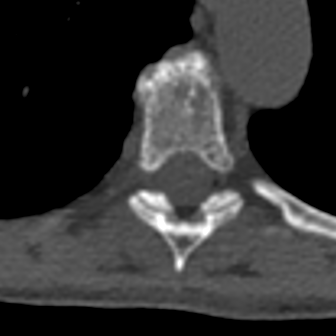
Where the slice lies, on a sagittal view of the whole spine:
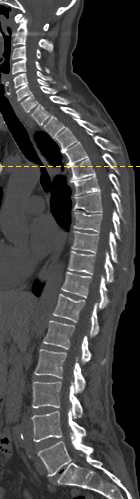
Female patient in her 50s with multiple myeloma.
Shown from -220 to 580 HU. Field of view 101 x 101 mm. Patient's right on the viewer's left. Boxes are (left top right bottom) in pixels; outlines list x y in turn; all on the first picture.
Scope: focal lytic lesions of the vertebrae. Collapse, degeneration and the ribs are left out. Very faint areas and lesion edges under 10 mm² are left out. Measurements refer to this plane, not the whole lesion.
First image: axial CT slice, enlarged on the vertebra, 120 keV virtual monoenergetic image; low-dose, no contrast.
The slice cuts parts of T5 and T6.
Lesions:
11 mm lytic lesion, in 2 parts (size of the first), (191 86 206 123) and (175 84 187 98).